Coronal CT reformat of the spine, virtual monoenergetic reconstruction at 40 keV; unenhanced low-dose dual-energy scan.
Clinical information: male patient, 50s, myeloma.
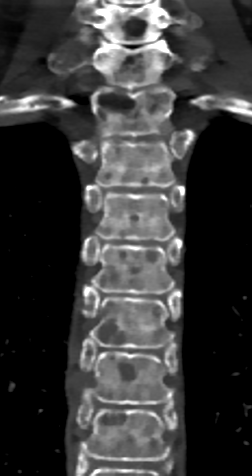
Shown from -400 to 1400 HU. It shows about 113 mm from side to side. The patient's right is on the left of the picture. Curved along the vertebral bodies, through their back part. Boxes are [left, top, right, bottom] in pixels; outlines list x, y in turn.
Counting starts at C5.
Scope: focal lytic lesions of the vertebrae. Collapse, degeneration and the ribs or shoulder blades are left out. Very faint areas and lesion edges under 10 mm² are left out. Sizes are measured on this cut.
Levels shown: C5 to T8.
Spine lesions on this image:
Focal lytic lesion, 10 x 9 mm, at [126, 17, 145, 37]. 9 x 4 mm focal lytic lesion, at [124, 53, 142, 64]. 16 x 7 mm focal lytic lesion, at [100, 93, 134, 109]. 5 x 4 mm focal lytic lesion, at [107, 273, 118, 284]. Focal lytic lesion, 5 x 4 mm, at [146, 252, 155, 261]. 13 x 10 mm focal lytic lesion, at [98, 319, 124, 343]. Focal lytic lesion, 6 x 4 mm, seen as 2 separate areas, of which the first was measured, [86, 378, 97, 387] and [98, 391, 112, 398]. 10 x 7 mm focal lytic lesion, at [117, 361, 134, 380]. 12 x 5 mm focal lytic lesion, at [100, 413, 126, 424].
In all, nine focal lytic lesions on this image. Largest: 16 x 7 mm.